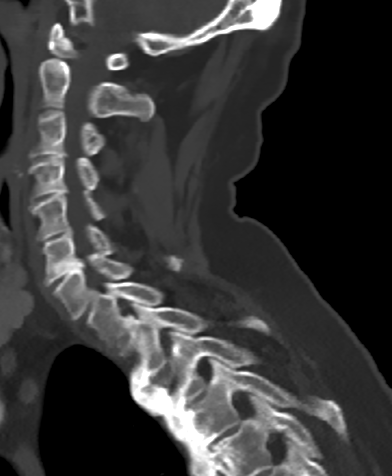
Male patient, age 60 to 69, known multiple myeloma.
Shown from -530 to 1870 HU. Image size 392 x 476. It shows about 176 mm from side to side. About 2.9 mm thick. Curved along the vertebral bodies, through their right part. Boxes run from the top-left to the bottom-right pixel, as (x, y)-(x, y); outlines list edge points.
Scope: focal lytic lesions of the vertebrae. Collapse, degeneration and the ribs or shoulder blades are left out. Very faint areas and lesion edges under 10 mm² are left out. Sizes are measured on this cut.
Spine CT, sagittal reformat, 40 keV virtual monoenergetic image; low-dose technique without contrast.
Vertebrae in view: C1 to T6.
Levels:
C1: (47, 24)-(127, 70); C2: (39, 58)-(153, 120); C3: (30, 112)-(103, 156); C4: (30, 156)-(98, 197); C5: (30, 192)-(103, 237); C6: (43, 225)-(111, 284); C7: (54, 253)-(179, 319); T1: (86, 283)-(161, 343); T2: (128, 305)-(268, 399); T3: (138, 334)-(255, 419); T4: (169, 361)-(345, 471); T5: (193, 397)-(318, 475); T6: (270, 444)-(326, 475)
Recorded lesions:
No focal lytic lesion is marked on this image.